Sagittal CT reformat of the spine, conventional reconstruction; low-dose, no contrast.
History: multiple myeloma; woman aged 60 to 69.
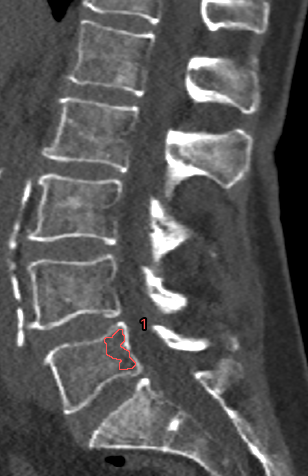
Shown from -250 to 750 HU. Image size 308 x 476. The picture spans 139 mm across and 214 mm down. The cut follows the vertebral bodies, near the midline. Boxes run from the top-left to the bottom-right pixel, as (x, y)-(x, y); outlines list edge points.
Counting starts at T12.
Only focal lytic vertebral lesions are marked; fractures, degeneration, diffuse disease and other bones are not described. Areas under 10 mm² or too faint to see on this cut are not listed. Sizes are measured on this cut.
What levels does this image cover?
Levels shown: T12 to L5.
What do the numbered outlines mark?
1. Focal osteolytic lesion, 18 by 10 mm, outline (119, 330) (121, 330) (123, 336) (123, 340) (119, 346) (128, 352) (128, 357) (134, 363) (131, 367) (120, 368) (122, 360) (107, 353) (107, 343) (105, 339) (112, 338).